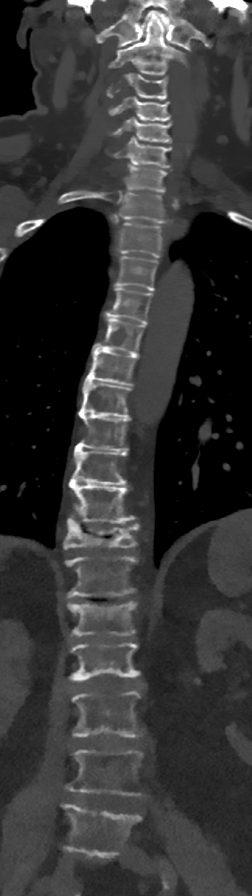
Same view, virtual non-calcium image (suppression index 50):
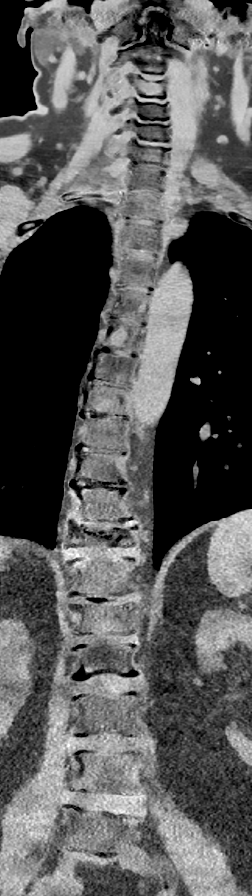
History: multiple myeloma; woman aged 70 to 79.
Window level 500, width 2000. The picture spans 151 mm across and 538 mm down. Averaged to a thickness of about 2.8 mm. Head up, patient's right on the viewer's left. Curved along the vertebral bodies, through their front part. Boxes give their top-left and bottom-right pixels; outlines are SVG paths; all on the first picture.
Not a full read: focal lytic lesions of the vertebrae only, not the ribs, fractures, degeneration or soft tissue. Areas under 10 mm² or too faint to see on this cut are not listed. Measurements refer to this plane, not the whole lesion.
Top picture: spine CT, coronal reformat, virtual monoenergetic reconstruction at 40 keV; non-contrast, dual-layer spectral CT.
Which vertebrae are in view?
Vertebrae in view: C1 to L5.
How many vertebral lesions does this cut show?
Eleven osteolytic lesions.
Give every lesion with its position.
- 4 mm osteolytic lesion, at x1=155 y1=56 x2=161 y2=61.
- 15 mm osteolytic lesion, at x1=138 y1=81 x2=162 y2=94.
- 6 mm osteolytic lesion, at x1=148 y1=155 x2=157 y2=160.
- 5 mm osteolytic lesion, at x1=138 y1=305 x2=145 y2=310.
- 14 mm osteolytic lesion, at x1=107 y1=326 x2=127 y2=345.
- 14 mm osteolytic lesion, at x1=88 y1=388 x2=108 y2=411.
- 21 mm osteolytic lesion, outline M95 421L120 425V427H116L113 431L114 438L118 440L119 446L107 444L110 438V429L107 428L106 430L98 431L96 428Z.
- 9 mm osteolytic lesion, at x1=101 y1=491 x2=114 y2=501.
- 14 mm osteolytic lesion, at x1=90 y1=527 x2=113 y2=531.
- 11 mm osteolytic lesion, at x1=107 y1=620 x2=124 y2=631.
- 10 mm osteolytic lesion, at x1=123 y1=783 x2=137 y2=791.